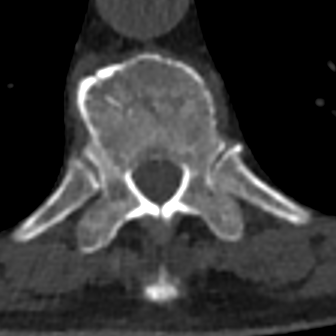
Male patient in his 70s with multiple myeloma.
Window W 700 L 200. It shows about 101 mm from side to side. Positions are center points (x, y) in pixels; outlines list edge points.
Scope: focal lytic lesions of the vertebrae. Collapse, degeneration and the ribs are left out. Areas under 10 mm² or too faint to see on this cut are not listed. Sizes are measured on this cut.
Transverse CT image centered on the spine, monoenergetic 80 keV image; non-contrast, dual-layer spectral CT.
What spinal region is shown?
The slice lies in the thoracic spine.
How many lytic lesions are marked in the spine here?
Two lytic lesions.
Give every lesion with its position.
- Lytic lesion, 13 x 6 mm, outline (115, 73) (131, 84) (129, 90) (115, 81) (113, 88) (103, 98) (90, 92) (93, 86) (101, 87).
- Lytic lesion, 7 x 3 mm, at center (151, 107).